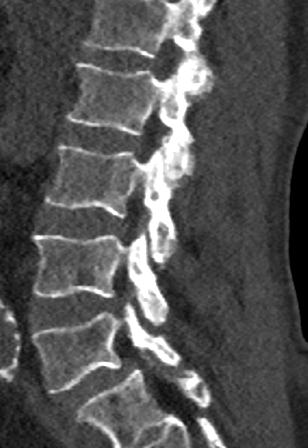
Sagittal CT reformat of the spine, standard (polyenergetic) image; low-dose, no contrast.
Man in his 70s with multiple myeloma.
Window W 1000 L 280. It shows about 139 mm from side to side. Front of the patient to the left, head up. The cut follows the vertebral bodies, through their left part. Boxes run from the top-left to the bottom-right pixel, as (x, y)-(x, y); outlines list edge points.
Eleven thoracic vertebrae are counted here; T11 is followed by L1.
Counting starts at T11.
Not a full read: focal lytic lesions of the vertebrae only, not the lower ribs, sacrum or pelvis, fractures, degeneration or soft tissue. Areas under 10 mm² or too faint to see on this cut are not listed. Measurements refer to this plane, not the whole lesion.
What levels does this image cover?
Levels shown: T11 to L5.
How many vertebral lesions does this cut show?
Two osteolytic lesions.
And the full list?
- Osteolytic lesion, 8 x 7 mm, at (78, 270)-(94, 284).
- Osteolytic lesion, 10 x 8 mm, at (86, 324)-(103, 345).